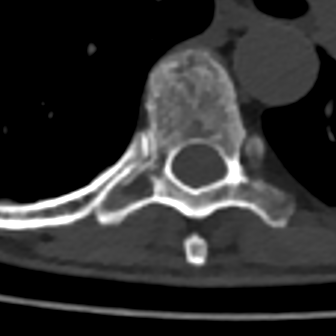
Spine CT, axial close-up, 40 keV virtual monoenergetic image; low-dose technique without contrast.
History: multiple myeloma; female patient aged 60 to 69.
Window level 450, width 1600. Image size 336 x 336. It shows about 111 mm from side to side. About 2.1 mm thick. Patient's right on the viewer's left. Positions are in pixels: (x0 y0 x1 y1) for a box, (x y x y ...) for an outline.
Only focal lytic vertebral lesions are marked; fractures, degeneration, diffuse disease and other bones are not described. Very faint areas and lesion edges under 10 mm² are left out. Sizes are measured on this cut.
The slice lies in the thoracic spine.
Vertebra: (98 53 292 226).
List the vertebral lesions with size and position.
8 mm focal lytic lesion, at (179 76 194 96). Focal lytic lesion, 10 mm, at (183 121 212 140).
In all, two focal lytic lesions on this image. Largest: 10 mm.